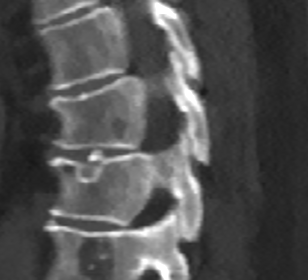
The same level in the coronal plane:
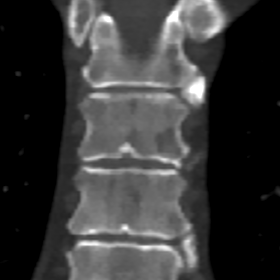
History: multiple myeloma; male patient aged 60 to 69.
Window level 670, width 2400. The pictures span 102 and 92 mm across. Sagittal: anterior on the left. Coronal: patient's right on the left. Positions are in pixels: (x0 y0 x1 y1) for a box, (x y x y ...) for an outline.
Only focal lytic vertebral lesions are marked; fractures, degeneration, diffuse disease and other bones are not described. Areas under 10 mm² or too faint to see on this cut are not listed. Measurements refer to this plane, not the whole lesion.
Spine CT, one level in sagittal and coronal reformats, virtual monoenergetic reconstruction at 40 keV; low-dose, no contrast.
The pictures show the thoracic spine.
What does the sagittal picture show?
Lytic lesion, 7 x 5 mm, at (111 119 125 138). Partly visible lytic lesion, outline (86 237 91 237 97 242 108 243 110 251 100 253 99 257 109 259 113 265 110 270 110 279 90 279 79 270 79 249).
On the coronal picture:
9 x 6 mm lytic lesion, outline (169 128 174 134 171 143 166 146 165 151 159 152 155 134).
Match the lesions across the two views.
The lesion at (111 119 125 138) (sagittal) is the one at (155 128 174 152) (coronal): 5 mm front to back, 6 mm side to side, 8 mm tall.